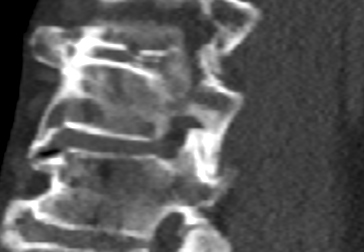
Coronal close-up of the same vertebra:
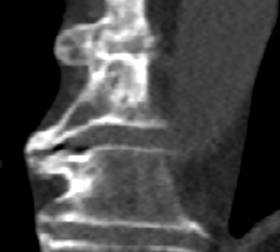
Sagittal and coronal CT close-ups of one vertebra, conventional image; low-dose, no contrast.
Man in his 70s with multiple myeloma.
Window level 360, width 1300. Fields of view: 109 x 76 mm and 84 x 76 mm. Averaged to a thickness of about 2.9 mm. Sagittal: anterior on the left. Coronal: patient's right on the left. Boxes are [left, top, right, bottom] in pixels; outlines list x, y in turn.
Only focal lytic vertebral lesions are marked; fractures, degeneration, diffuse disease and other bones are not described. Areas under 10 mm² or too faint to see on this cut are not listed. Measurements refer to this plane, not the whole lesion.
The pictures show the thoracic spine.
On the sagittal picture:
7 mm focal osteolytic lesion, at [48, 104, 63, 125].
5 mm focal osteolytic lesion, at [84, 102, 93, 119].
7 mm focal osteolytic lesion, at [97, 160, 112, 182].
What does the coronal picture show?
9 mm focal osteolytic lesion, at [69, 103, 94, 125].
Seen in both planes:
The lesion at [48, 104, 63, 125] (sagittal) is the one at [69, 103, 94, 125] (coronal): 5 mm front to back, 8 mm side to side, 7 mm tall.